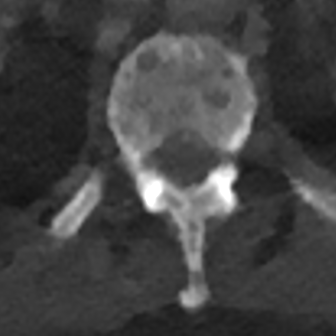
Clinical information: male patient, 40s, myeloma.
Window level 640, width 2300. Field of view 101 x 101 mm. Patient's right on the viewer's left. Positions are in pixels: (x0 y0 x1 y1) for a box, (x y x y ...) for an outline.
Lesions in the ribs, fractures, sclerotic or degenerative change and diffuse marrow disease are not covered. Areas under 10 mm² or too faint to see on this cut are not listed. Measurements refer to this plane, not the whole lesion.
Axial CT slice, enlarged on the vertebra, 40 keV virtual monoenergetic image; non-contrast, dual-layer spectral CT.
Region: thoracic spine.
This is T12.
Lesions:
7 mm focal lytic lesion, at (136 53 158 72).
8 mm focal lytic lesion, at (205 89 230 107).